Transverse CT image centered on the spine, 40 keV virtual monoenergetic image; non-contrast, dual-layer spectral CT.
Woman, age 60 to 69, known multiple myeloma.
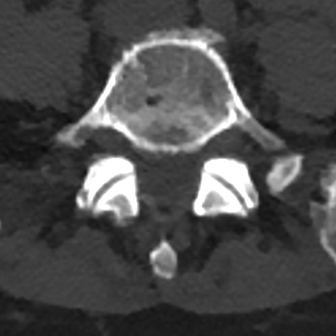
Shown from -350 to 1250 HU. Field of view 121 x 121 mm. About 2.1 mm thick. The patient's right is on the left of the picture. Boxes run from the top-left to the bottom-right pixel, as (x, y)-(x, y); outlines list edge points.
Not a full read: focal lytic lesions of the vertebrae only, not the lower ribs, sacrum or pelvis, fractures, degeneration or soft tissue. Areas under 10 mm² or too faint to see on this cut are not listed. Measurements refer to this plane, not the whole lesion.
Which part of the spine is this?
Lumbar spine.
Vertebra: (60, 31)-(279, 223).
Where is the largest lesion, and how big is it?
Lytic lesion, 12 x 6 mm, at (153, 126)-(187, 144).
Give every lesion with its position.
Lytic lesion, 6 x 3 mm, at (147, 94)-(161, 104).
Lytic lesion, 12 x 6 mm, at (153, 126)-(187, 144).
Lytic lesion, 7 x 3 mm, at (202, 78)-(211, 98).